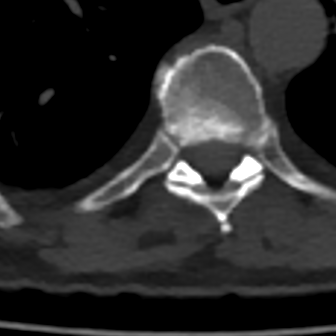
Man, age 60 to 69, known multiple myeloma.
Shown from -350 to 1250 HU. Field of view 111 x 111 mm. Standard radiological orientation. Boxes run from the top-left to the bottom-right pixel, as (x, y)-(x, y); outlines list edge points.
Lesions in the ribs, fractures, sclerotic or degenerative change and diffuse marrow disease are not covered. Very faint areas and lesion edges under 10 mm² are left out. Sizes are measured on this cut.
Axial CT of the spine, zoomed in, 40 keV virtual monoenergetic image; unenhanced low-dose dual-energy scan.
Region: thoracic spine.
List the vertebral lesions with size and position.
No focal lytic lesion is marked on this image.